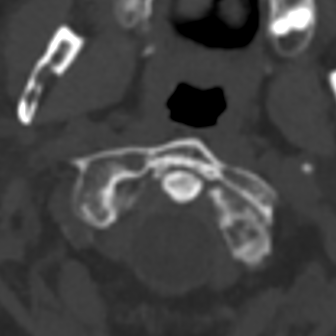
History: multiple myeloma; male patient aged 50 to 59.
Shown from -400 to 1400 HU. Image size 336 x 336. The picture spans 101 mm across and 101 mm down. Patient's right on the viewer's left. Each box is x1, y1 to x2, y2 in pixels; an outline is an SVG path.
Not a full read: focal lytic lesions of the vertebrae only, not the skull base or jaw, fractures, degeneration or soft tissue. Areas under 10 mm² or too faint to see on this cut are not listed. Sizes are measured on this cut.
Transverse CT image centered on the spine, standard (polyenergetic) image; unenhanced low-dose dual-energy scan.
The slice cuts parts of C1 and C2.
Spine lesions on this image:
No lytic lesion was outlined on this cut.